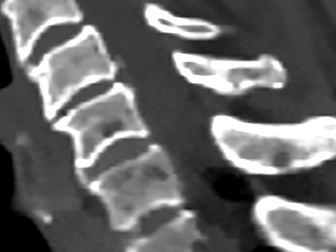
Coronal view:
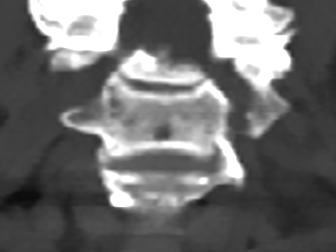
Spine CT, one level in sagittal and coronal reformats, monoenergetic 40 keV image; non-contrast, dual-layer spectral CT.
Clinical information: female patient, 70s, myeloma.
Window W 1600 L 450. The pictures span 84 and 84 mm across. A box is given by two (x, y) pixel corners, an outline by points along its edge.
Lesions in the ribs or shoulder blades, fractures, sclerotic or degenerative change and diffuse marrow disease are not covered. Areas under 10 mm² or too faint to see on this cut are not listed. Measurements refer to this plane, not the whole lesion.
The pictures show the cervical and thoracic spine.
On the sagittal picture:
| Finding | Size | Location |
|---|---|---|
| focal lytic lesion | 0.6 x 0.4 cm | (102, 119)-(122, 137) |
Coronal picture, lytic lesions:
| Label | Size on this cut | Position |
|---|---|---|
| focal lytic lesion | 0.5 x 0.4 cm | (153, 122)-(170, 140) |
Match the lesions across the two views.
Sagittal (102, 119)-(122, 137) matches coronal (153, 122)-(170, 140); AP 5 mm, transverse 4 mm, craniocaudal 5 mm.